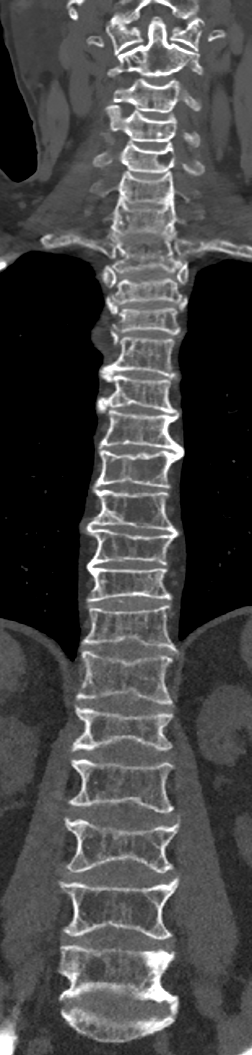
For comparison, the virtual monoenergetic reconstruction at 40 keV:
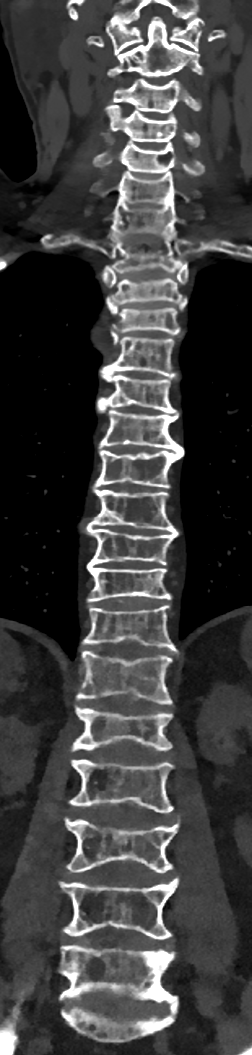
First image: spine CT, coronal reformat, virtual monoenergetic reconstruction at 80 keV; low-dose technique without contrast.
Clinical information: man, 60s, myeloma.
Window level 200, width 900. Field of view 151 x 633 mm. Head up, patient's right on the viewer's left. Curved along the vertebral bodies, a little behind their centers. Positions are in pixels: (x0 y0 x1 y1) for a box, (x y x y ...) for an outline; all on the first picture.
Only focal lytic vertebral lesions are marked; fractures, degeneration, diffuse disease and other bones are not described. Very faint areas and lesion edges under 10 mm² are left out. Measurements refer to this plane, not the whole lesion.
Levels shown: C1 to L5.
Vertebrae:
C1: (86 16 225 53)
C2: (107 17 202 76)
C3: (112 78 201 112)
C4: (106 105 199 143)
C5: (93 137 204 174)
C6: (91 171 186 203)
C7: (85 198 201 234)
T1: (114 236 179 272)
T2: (115 278 181 303)
T3: (116 308 179 333)
T4: (106 337 174 376)
T5: (105 375 174 412)
T6: (100 410 181 450)
T7: (96 451 183 487)
T8: (88 490 176 532)
T9: (88 528 176 566)
T10: (88 567 170 600)
T11: (83 606 175 650)
T12: (76 651 171 703)
L1: (72 707 172 750)
L2: (70 759 172 812)
L3: (65 818 178 871)
L4: (60 879 178 938)
L5: (59 946 176 1004)
Spine lesions on this image:
7 by 3 mm focal osteolytic lesion, at (132 60 142 65).
16 by 9 mm focal osteolytic lesion, at (150 44 165 70).
5 by 3 mm focal osteolytic lesion, at (148 100 153 107).
5 by 3 mm focal osteolytic lesion, at (169 89 174 97).
5 by 3 mm focal osteolytic lesion, at (143 124 147 131).
10 by 8 mm focal osteolytic lesion, at (157 151 171 165).
8 by 3 mm focal osteolytic lesion, at (138 194 150 198).
12 by 8 mm focal osteolytic lesion, in 2 parts (size of the first), (119 212 132 230) and (137 217 142 226).
8 by 5 mm focal osteolytic lesion, at (137 244 150 251).
4 by 3 mm focal osteolytic lesion, at (122 285 128 290).
8 by 6 mm focal osteolytic lesion, at (160 284 170 295).
10 by 5 mm focal osteolytic lesion, at (166 313 173 328).
6 by 3 mm focal osteolytic lesion, at (125 341 130 350).
5 by 3 mm focal osteolytic lesion, at (140 357 145 365).
13 by 5 mm focal osteolytic lesion, at (157 346 165 367).
11 by 4 mm focal osteolytic lesion, at (145 385 152 402).
13 by 5 mm focal osteolytic lesion, at (114 419 129 436).
7 by 5 mm focal osteolytic lesion, at (143 432 153 440).
20 by 13 mm focal osteolytic lesion, in 2 parts (size of the first), (133 457 165 479) and (106 459 122 478).
25 by 15 mm focal osteolytic lesion, in 3 parts (size of the first), outline (144 497 149 497 149 506 153 505 157 509 151 511 153 515 149 522 145 522 142 519 128 521 116 510 117 499 119 498 122 499 123 506 126 507 127 499 142 499), (107 496 114 509) and (154 521 160 525).
19 by 10 mm focal osteolytic lesion, in 3 parts (size of the first), (137 539 164 556), (115 537 129 555) and (103 538 113 556).
16 by 11 mm focal osteolytic lesion, in 2 parts (size of the first), (104 572 124 593) and (128 574 133 587).
19 by 9 mm focal osteolytic lesion, in 3 parts (size of the first), (142 612 162 639), (94 613 105 638) and (106 616 114 637).
17 by 11 mm focal osteolytic lesion, at (82 675 106 694).
15 by 8 mm focal osteolytic lesion, at (91 717 105 740).
13 by 8 mm focal osteolytic lesion, in 2 parts (size of the first), (143 720 157 739) and (129 721 141 735).
20 by 14 mm focal osteolytic lesion, at (86 769 113 799).
13 by 3 mm focal osteolytic lesion, in 2 parts (size of the first), (155 771 160 792) and (141 775 145 787).
18 by 11 mm focal osteolytic lesion, in 6 parts (size of the first), (83 831 101 859), outline (147 843 154 846 160 851 157 858 162 859 162 866 158 866 157 859 147 861 144 857 139 856 137 854 137 850 142 852 145 850), (122 840 131 851), (106 834 111 847), (153 833 160 844) and (111 849 117 854).
28 by 16 mm focal osteolytic lesion, in 2 parts (size of the first), outline (137 892 140 892 145 897 146 901 153 904 157 910 155 923 150 929 145 929 139 924 133 922 132 906 129 899 124 899 116 903 119 895 126 898) and outline (102 891 104 891 106 897 105 904 111 907 109 918 101 922 82 919 80 915 84 915 86 913 80 909 80 898 76 894 78 893 82 896 88 892 96 893).
5 by 2 mm focal osteolytic lesion, at (65 952 68 959).
15 by 12 mm focal osteolytic lesion, in 4 parts (size of the first), (85 957 105 981), (110 954 118 967), (76 977 83 985) and (78 955 82 962).